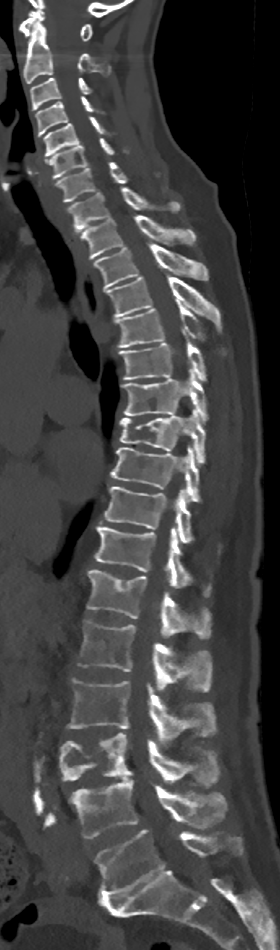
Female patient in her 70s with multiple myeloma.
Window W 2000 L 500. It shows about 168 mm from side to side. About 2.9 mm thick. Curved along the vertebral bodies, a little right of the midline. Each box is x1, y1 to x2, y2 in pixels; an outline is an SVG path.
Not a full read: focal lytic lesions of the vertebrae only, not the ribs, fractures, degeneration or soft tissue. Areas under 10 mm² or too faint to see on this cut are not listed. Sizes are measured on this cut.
Spine CT, sagittal reformat, monoenergetic 40 keV image; low-dose, no contrast.
Vertebrae in view: C1 to L5.
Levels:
C1: x1=20 y1=12 x2=91 y2=41; C2: x1=23 y1=23 x2=111 y2=82; C3: x1=30 y1=78 x2=89 y2=109; C4: x1=35 y1=97 x2=93 y2=135; C5: x1=43 y1=117 x2=104 y2=156; C6: x1=45 y1=138 x2=114 y2=178; C7: x1=56 y1=162 x2=127 y2=201; T1: x1=68 y1=188 x2=179 y2=231; T2: x1=81 y1=215 x2=195 y2=258; T3: x1=94 y1=245 x2=208 y2=287; T4: x1=106 y1=277 x2=221 y2=328; T5: x1=116 y1=300 x2=204 y2=347; T6: x1=120 y1=343 x2=206 y2=380; T7: x1=124 y1=370 x2=208 y2=420; T8: x1=120 y1=410 x2=205 y2=463; T9: x1=110 y1=447 x2=198 y2=501; T10: x1=104 y1=487 x2=192 y2=543; T11: x1=94 y1=526 x2=210 y2=596; T12: x1=87 y1=570 x2=210 y2=638; L1: x1=77 y1=620 x2=211 y2=691; L2: x1=68 y1=680 x2=215 y2=743; L3: x1=59 y1=733 x2=219 y2=786; L4: x1=70 y1=780 x2=226 y2=837; L5: x1=94 y1=830 x2=241 y2=895
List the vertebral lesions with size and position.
| Finding | Size | Location |
|---|---|---|
| focal lytic lesion | 6 x 4 mm | x1=34 y1=87 x2=41 y2=95 |
| focal lytic lesion | 4 x 3 mm | x1=58 y1=157 x2=63 y2=162 |
| focal lytic lesion | 8 x 5 mm | x1=74 y1=152 x2=82 y2=163 |
| focal lytic lesion | 15 x 5 mm | x1=184 y1=315 x2=197 y2=335 |
| focal lytic lesion | 8 x 5 mm | x1=149 y1=397 x2=156 y2=410 |
| focal lytic lesion | 19 x 10 mm | x1=128 y1=424 x2=156 y2=442 |
| focal lytic lesion | 7 x 5 mm | x1=138 y1=457 x2=145 y2=468 |
| focal lytic lesion | 12 x 6 mm | x1=115 y1=646 x2=125 y2=665 |
| focal lytic lesion | 15 x 12 mm | x1=100 y1=698 x2=120 y2=722 |
| focal lytic lesion | 26 x 15 mm | outline M82 743H95L99 745L100 748H96L94 750L96 754L104 750L106 751V768H96L97 765L93 760L87 763L82 762L80 764H74L71 766L65 761L66 756L70 754L73 756L74 755L73 749H75L80 754L81 759L84 758L88 761L93 757L92 754L89 755L84 751L82 748Z |